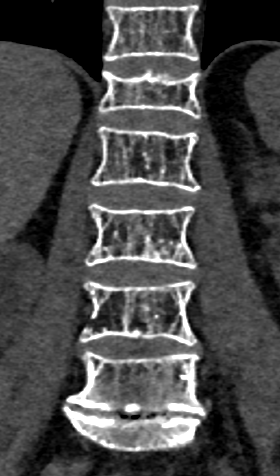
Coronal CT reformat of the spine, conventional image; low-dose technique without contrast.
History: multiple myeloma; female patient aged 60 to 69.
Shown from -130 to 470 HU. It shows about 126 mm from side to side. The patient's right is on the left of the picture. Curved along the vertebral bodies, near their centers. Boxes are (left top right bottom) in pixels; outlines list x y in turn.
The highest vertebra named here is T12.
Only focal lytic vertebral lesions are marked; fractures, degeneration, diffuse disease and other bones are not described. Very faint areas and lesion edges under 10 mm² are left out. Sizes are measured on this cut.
The image shows T12 to L5.
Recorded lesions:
- Osteolytic lesion, 19 x 8 mm, seen as 3 separate areas, of which the first was measured, outline (177 11 182 11 185 17 185 32 179 36 180 45 178 50 171 51 164 43 164 38 168 33 177 30 177 24 175 22 177 18 175 13), outline (126 13 132 13 129 19 134 20 137 26 128 31 132 36 130 42 135 45 134 47 125 44 125 38 119 27 119 24) and (144 34 150 43).
- Osteolytic lesion, 8 x 6 mm, seen as 3 separate areas, of which the first was measured, (163 86 176 101), (179 86 187 103) and (145 92 159 100).
- Osteolytic lesion, 20 x 15 mm, seen as 4 separate areas, of which the first was measured, (128 137 161 176), (164 139 187 181), (106 133 115 172) and (123 135 129 145).
- Osteolytic lesion, 15 x 12 mm, seen as 5 separate areas, of which the first was measured, (151 215 179 242), (102 218 128 246), (132 236 143 254), (175 213 182 223) and (101 212 107 221).
- Osteolytic lesion, 22 x 14 mm, seen as 3 separate areas, of which the first was measured, (88 291 124 331), (156 293 180 334) and (129 296 146 330).
- Osteolytic lesion, 7 x 4 mm, seen as 2 separate areas, of which the first was measured, (104 364 112 378) and (122 365 130 373).
- Osteolytic lesion, 7 x 4 mm, at (173 367 182 382).